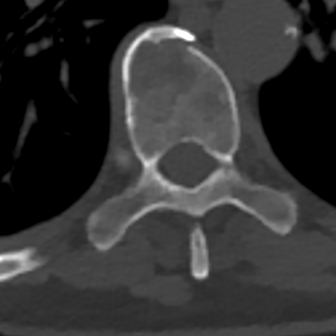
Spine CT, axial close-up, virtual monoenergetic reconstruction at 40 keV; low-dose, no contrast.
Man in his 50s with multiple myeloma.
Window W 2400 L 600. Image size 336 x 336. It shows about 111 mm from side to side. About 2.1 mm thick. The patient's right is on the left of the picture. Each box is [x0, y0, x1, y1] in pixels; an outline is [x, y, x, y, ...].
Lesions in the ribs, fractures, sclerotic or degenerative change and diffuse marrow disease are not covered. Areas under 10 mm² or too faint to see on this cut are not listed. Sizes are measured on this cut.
The slice lies in the thoracic spine.
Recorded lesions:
- 24 x 18 mm osteolytic lesion, outline [167, 38, 179, 38, 186, 42, 183, 62, 194, 69, 194, 76, 184, 91, 179, 90, 177, 80, 169, 80, 137, 93, 131, 87, 131, 63, 136, 50, 145, 41, 159, 43].